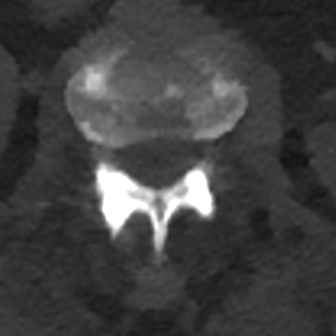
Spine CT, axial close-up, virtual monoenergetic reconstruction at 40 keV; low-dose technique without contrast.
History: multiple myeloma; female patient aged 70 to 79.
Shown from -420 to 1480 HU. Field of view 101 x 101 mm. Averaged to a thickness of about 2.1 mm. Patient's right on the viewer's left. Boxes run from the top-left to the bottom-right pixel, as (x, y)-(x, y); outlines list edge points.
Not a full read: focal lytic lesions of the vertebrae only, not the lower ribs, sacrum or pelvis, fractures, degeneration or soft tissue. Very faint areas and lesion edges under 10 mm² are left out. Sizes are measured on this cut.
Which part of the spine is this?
Lumbar spine.
Vertebra: (64, 54)-(244, 255).
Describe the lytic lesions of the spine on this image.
No focal lytic lesion is marked on this image.